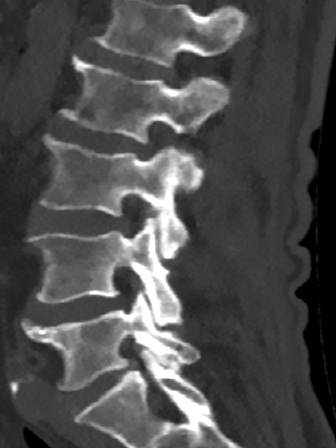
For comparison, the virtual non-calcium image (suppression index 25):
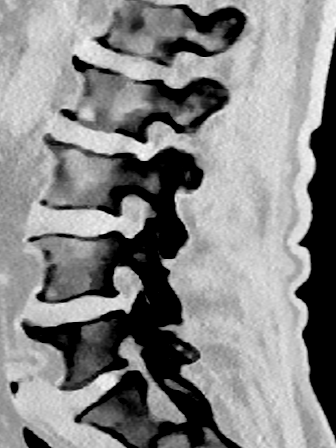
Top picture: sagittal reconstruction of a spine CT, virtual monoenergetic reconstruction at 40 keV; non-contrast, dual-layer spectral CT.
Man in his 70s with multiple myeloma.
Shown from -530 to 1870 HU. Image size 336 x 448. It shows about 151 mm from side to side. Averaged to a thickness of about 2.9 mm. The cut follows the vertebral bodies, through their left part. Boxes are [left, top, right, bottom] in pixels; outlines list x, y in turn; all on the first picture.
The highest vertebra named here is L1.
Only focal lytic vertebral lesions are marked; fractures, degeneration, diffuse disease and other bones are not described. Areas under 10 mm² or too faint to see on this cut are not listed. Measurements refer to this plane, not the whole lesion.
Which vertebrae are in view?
Vertebrae in view: L1 to L5.
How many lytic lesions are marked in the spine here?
Two focal osteolytic lesions.
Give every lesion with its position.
Focal osteolytic lesion, 7 x 5 mm, at [146, 9, 157, 23].
Focal osteolytic lesion, 8 x 6 mm, at [81, 106, 93, 120].